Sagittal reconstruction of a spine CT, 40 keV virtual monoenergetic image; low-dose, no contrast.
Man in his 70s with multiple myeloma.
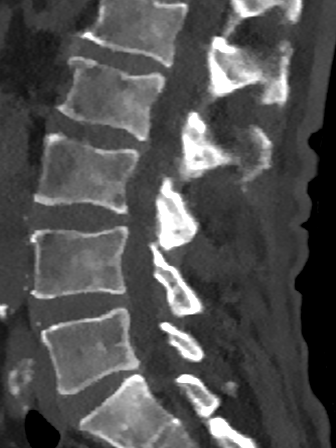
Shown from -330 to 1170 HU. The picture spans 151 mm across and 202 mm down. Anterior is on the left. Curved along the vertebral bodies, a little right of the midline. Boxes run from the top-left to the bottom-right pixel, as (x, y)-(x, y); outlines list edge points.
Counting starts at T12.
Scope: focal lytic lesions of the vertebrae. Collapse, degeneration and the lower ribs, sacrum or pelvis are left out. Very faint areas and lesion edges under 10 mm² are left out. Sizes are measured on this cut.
The image shows T12 to L5.
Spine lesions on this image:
No lytic lesion was outlined on this cut.